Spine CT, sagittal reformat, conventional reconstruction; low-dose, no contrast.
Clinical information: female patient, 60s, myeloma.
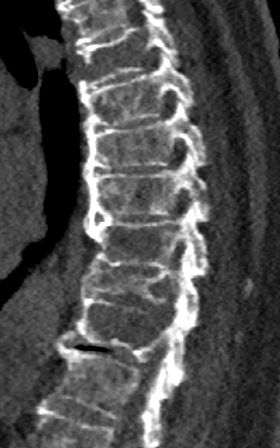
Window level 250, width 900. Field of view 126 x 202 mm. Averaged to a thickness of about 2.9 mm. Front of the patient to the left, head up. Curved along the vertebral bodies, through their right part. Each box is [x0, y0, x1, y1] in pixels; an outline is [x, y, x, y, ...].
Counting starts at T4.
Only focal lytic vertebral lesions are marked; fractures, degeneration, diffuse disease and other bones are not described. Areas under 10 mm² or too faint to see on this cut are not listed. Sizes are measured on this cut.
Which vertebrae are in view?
Levels shown: T4 to L1.
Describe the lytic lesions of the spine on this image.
10 x 5 mm lytic lesion, at [81, 6, 92, 27].
Partly shown lytic lesion, at [107, 0, 117, 8].
34 x 14 mm lytic lesion, outline [135, 34, 145, 37, 145, 41, 141, 44, 143, 48, 141, 56, 135, 66, 116, 66, 95, 79, 81, 76, 83, 68, 94, 62, 94, 53, 97, 50, 125, 42].
13 x 8 mm lytic lesion, outline [98, 100, 101, 105, 105, 105, 109, 102, 115, 108, 121, 109, 121, 114, 114, 117, 112, 121, 107, 121, 96, 110, 95, 103].
11 x 7 mm lytic lesion, at [139, 86, 155, 107].
10 x 7 mm lytic lesion, at [134, 130, 156, 145].
9 x 6 mm lytic lesion, at [103, 196, 122, 209].
13 x 7 mm lytic lesion, outline [140, 178, 148, 178, 151, 181, 151, 190, 148, 198, 149, 203, 147, 205, 140, 205, 135, 196, 137, 183].
24 x 14 mm lytic lesion, outline [116, 227, 122, 227, 126, 231, 139, 229, 158, 231, 160, 253, 154, 258, 140, 260, 137, 257, 132, 257, 119, 247, 111, 245, 109, 239].
6 x 3 mm lytic lesion, at [98, 275, 108, 284].
7 x 5 mm lytic lesion, at [148, 283, 162, 295].
30 x 16 mm lytic lesion, outline [94, 304, 120, 307, 125, 313, 135, 312, 140, 315, 141, 331, 138, 338, 144, 344, 136, 347, 132, 342, 117, 338, 101, 339, 98, 332, 90, 325, 88, 308].
12 x 7 mm lytic lesion, at [105, 366, 130, 381].
Partly shown lytic lesion, in 2 parts, outline [53, 419, 56, 419, 62, 427, 58, 432, 52, 435, 51, 439, 42, 438, 41, 447, 37, 447, 36, 432, 43, 430] and [73, 432, 82, 447].